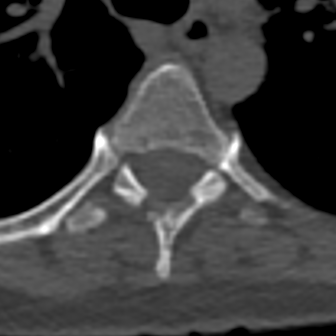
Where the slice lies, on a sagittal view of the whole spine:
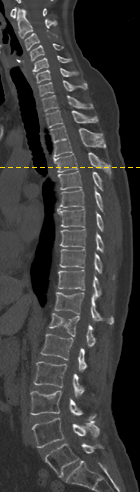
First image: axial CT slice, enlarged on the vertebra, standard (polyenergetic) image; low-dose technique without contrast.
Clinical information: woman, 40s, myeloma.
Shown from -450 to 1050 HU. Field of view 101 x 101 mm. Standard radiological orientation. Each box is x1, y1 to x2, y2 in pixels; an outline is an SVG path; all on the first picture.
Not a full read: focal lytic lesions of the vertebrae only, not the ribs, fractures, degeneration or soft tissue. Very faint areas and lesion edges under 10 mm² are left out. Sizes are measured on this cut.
The slice cuts parts of T5 and T6.
Recorded lesions:
8 mm focal lytic lesion, seen as 2 separate areas, of which the first was measured, x1=189 y1=101 x2=205 y2=126 and x1=190 y1=130 x2=208 y2=141.
Total: one focal lytic lesion.